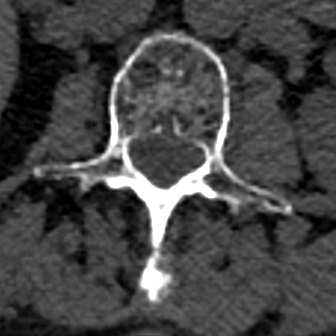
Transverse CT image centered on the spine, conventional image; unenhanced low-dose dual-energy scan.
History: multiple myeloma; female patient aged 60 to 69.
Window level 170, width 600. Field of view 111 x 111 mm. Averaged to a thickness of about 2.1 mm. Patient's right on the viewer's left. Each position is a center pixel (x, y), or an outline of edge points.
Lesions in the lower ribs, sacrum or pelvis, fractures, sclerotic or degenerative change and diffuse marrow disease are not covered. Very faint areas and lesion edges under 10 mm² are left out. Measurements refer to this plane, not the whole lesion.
Region: lumbar spine.
Recorded lesions:
- Focal osteolytic lesion, 18 mm, at center (126, 108).
- Focal osteolytic lesion, 15 mm, at center (150, 75).
- Focal osteolytic lesion, 8 mm, seen as 2 separate areas, of which the first was measured, center (189, 73) and center (209, 66).